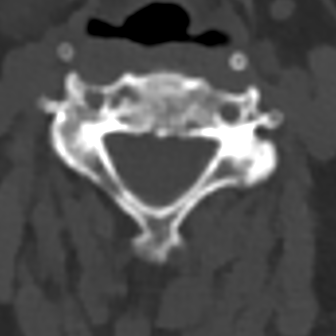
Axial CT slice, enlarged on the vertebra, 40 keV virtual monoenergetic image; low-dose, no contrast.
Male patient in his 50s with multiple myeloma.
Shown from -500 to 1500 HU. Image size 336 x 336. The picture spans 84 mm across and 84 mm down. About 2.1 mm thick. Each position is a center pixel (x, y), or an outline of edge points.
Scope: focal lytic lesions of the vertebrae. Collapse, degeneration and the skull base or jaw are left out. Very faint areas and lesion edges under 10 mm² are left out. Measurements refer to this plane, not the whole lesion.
Cervical spine.
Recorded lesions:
Focal osteolytic lesion, 7 mm, at center (125, 95).
Summary: one focal osteolytic lesion.